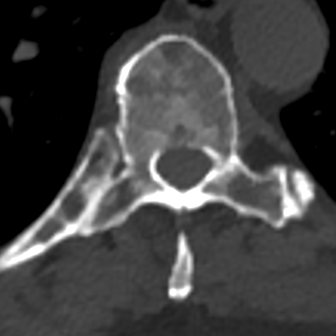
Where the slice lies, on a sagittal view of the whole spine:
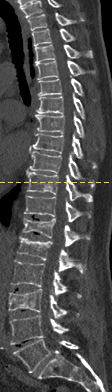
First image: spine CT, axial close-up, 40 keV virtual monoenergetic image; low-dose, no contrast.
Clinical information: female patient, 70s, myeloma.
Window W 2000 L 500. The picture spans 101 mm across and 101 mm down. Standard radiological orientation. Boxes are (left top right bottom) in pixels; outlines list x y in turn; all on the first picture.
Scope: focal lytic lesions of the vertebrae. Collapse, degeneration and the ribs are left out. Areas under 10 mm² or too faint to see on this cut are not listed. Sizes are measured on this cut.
The slice cuts parts of T9 and T10.
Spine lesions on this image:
Focal osteolytic lesion, 8 mm, at (126 76 149 96). 7 mm focal osteolytic lesion, at (163 42 182 58).
In all, two focal osteolytic lesions on this image.